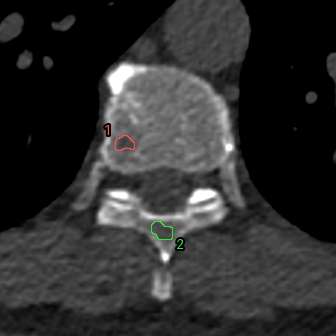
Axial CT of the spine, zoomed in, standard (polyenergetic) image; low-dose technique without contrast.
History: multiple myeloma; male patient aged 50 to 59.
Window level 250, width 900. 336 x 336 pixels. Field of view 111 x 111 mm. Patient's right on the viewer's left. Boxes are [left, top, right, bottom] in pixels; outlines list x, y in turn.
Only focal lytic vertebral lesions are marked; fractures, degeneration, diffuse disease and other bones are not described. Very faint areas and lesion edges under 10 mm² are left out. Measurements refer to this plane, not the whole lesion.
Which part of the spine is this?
Thoracic spine.
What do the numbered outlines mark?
1. Focal lytic lesion, 6 mm, at [116, 136, 133, 149].
2. Focal lytic lesion, 8 mm, at [152, 222, 171, 238].